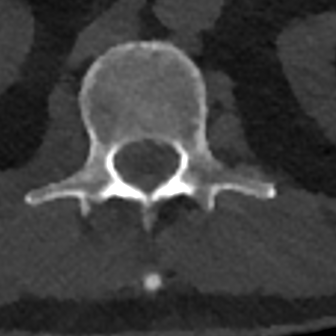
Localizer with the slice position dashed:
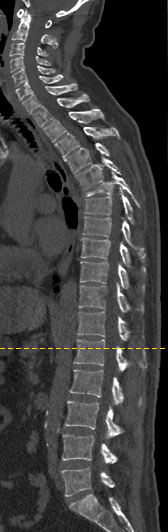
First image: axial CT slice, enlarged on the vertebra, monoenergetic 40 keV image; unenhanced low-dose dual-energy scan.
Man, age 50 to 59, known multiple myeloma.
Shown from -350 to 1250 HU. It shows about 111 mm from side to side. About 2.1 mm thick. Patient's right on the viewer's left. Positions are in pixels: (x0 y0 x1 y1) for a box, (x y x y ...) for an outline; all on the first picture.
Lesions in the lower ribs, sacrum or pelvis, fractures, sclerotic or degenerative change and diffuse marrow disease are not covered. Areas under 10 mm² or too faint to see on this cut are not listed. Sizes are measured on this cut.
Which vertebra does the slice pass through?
Level: L1.
L1 lies at (25 41 273 289).
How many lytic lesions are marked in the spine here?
No focal lytic lesion is marked on this image.